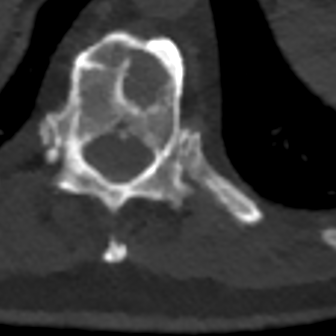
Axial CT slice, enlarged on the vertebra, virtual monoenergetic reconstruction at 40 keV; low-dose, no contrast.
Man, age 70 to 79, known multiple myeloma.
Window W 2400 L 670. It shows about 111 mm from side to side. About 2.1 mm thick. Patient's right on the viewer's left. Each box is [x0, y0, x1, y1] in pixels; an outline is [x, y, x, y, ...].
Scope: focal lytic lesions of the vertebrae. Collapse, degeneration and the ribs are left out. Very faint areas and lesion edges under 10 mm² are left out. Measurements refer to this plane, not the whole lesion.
Region: thoracic spine.
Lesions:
- Lytic lesion, 20 mm, at [123, 49, 169, 106].